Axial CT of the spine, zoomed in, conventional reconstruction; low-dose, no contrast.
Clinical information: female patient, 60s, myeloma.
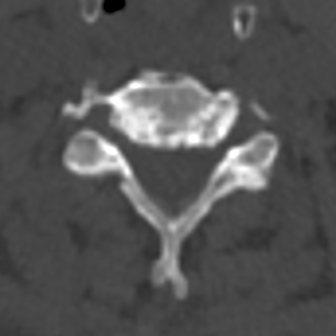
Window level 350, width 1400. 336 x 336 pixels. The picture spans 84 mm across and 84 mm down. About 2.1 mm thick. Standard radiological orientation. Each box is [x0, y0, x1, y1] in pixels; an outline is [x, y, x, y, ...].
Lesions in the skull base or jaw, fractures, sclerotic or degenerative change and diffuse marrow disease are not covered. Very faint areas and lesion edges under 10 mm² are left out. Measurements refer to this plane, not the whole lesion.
Cervical spine.
The slice cuts parts of C5 and C6.
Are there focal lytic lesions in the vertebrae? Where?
No lytic lesion was outlined on this cut.